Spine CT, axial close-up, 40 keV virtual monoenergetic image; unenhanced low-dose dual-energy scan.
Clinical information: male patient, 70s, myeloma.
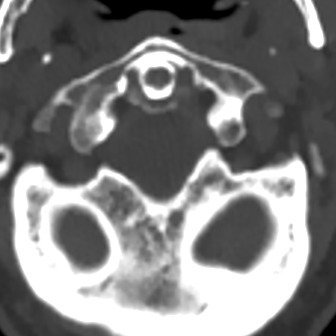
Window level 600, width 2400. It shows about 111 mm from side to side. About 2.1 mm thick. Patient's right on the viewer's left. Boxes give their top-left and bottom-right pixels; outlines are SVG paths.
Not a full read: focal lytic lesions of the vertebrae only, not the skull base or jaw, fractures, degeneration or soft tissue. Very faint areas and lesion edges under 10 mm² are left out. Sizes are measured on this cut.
The slice cuts parts of C1 and C2.
C1 lies at x1=34 y1=37 x2=280 y2=152.
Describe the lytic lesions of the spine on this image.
| Finding | Size | Location |
|---|---|---|
| focal osteolytic lesion | 6 x 4 mm | x1=149 y1=70 x2=168 y2=83 |